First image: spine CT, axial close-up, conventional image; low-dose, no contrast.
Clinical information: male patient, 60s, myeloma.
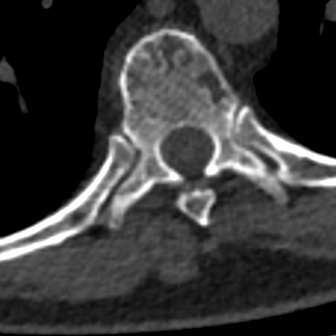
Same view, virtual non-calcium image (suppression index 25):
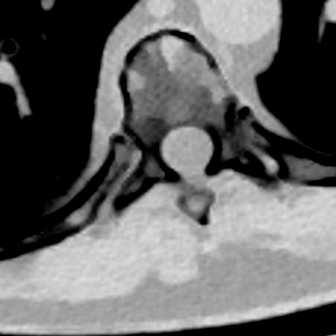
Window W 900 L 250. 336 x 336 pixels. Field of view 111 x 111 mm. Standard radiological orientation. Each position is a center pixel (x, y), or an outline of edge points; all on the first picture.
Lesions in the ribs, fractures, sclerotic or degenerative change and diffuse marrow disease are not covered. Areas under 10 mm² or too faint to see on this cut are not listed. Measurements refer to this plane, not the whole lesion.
Region: thoracic spine.
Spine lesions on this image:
0.6 x 0.4 cm lytic lesion, at center (136, 80). Lytic lesion, 1.2 x 0.7 cm, outline (165, 35) (182, 43) (170, 58) (173, 69) (169, 72) (168, 63) (160, 49). 1.1 x 0.6 cm lytic lesion, outline (204, 72) (216, 77) (218, 87) (226, 90) (226, 96) (217, 102) (213, 101) (212, 92) (205, 85) (198, 83) (198, 78).
Summary: three lytic lesions.